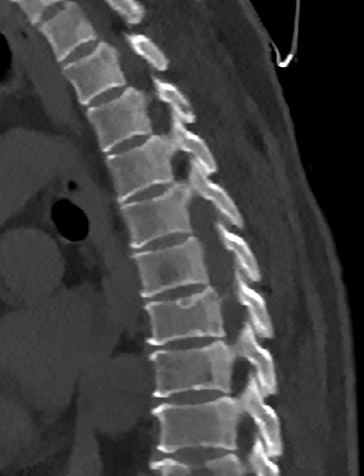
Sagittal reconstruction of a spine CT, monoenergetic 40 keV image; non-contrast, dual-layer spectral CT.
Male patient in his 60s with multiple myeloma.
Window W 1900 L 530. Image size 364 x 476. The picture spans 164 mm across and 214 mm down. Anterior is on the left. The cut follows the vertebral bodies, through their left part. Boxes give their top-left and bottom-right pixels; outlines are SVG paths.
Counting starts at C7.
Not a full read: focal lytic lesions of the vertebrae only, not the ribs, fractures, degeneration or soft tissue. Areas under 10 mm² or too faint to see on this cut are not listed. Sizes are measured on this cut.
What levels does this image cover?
Vertebrae in view: C7 to T10.
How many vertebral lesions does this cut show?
Two focal lytic lesions.
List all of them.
Focal lytic lesion, 13 mm, outline M161 258L172 260L178 274L167 284L159 282L160 276L157 268L160 265L154 262L155 259Z.
Focal lytic lesion, partly visible, at x1=191 y1=466 x2=213 y2=475.